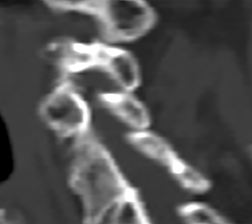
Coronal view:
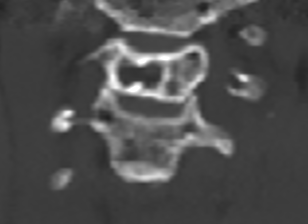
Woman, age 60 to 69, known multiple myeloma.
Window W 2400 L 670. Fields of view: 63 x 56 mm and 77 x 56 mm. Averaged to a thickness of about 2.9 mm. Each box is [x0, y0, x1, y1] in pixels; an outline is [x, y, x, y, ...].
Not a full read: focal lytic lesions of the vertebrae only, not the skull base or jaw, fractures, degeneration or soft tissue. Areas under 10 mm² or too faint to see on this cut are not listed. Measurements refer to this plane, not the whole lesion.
Sagittal and coronal CT close-ups of one vertebra, 40 keV virtual monoenergetic image; non-contrast, dual-layer spectral CT.
Cervical spine.
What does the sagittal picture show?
| Label | Size on this cut | Position |
|---|---|---|
| osteolytic lesion | 0.5 x 0.3 cm | [49, 106, 67, 117] |
| osteolytic lesion | partly visible | [122, 208, 133, 223] |
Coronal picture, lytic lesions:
| Label | Size on this cut | Position |
|---|---|---|
| osteolytic lesion | partly visible | [127, 0, 155, 17] |
| osteolytic lesion | 1.1 x 0.6 cm | [118, 63, 160, 85] |